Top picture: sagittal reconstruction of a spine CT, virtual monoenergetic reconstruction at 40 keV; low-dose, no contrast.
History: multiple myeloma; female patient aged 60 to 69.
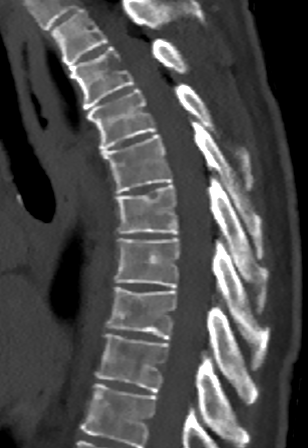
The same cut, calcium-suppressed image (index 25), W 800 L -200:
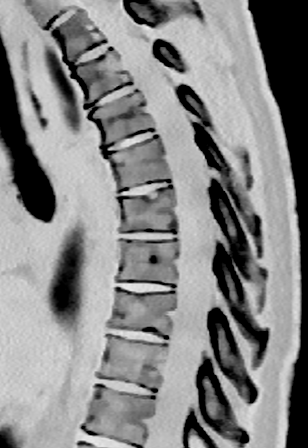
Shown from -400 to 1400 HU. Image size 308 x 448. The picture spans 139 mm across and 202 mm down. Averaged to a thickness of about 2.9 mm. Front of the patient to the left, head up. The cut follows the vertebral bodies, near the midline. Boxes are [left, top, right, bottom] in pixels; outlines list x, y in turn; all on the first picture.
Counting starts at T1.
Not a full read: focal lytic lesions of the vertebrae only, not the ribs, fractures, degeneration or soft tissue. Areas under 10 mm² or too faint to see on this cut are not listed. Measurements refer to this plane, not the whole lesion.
Vertebrae in view: T1 to T10.
Lesions:
[{"label": "lytic lesion", "size": "10 by 8 mm", "location": "[100, 56, 122, 74]"},
{"label": "lytic lesion", "size": "partly visible", "location": "[190, 437, 203, 447]"}]